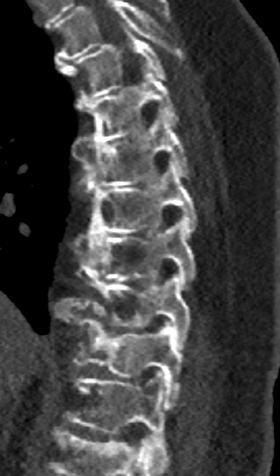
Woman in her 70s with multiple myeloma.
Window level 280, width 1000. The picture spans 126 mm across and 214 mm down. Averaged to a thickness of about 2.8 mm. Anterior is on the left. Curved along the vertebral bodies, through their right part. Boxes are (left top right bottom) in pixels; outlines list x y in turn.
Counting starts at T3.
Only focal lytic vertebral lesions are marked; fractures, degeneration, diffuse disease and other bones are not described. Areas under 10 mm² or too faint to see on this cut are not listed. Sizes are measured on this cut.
Sagittal CT reformat of the spine, conventional image; non-contrast, dual-layer spectral CT.
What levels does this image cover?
Vertebrae in view: T3 to L1.
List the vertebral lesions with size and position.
- Lytic lesion, 6 mm, at (143 385 155 393).